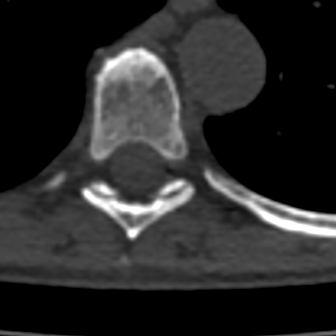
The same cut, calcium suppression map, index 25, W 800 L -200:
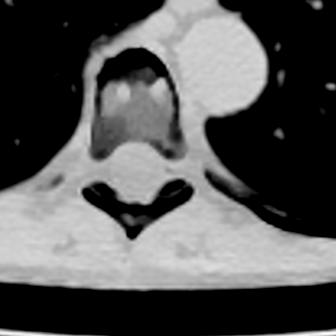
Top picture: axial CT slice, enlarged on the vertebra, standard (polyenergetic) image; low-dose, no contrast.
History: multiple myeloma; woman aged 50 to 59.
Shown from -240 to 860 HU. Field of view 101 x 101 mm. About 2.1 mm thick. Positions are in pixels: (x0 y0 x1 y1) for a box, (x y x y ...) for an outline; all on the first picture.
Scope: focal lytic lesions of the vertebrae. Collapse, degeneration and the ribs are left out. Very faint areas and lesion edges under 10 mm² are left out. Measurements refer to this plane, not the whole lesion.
Region: thoracic spine.
This is T6.
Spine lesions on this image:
[{"label": "focal lytic lesion", "size": "5 by 4 mm", "location": "(117 84 129 99)"},
{"label": "focal lytic lesion", "size": "7 by 5 mm", "location": "(148 78 165 102)"}]